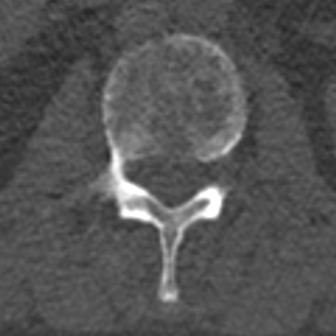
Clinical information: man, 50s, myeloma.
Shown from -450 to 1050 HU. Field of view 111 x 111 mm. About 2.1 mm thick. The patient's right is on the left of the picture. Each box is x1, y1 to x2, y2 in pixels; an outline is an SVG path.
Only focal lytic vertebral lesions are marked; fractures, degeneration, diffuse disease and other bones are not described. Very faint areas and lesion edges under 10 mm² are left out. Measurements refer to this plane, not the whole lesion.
Axial CT of the spine, zoomed in, conventional image; low-dose technique without contrast.
Lumbar spine.
The vertebra's cross-section is at x1=90 y1=34 x2=246 y2=301.
Lesions:
| Label | Size on this cut | Position |
|---|---|---|
| osteolytic lesion | 2.6 x 1.3 cm, attenuation near 60 HU | outline M166 86L173 91V115L181 118L189 143L187 152L182 155L181 160L175 159L172 163L166 160V156L160 152V133L158 131L149 133L146 129L152 118L160 115V94L165 91Z |
| osteolytic lesion | 1.9 x 1.1 cm, attenuation near 60 HU | outline M206 79L215 83V93L219 97L223 95L229 97V110L224 115L223 127L211 136L199 129V90L194 85V80Z |